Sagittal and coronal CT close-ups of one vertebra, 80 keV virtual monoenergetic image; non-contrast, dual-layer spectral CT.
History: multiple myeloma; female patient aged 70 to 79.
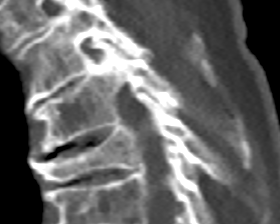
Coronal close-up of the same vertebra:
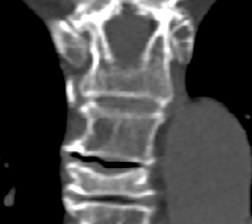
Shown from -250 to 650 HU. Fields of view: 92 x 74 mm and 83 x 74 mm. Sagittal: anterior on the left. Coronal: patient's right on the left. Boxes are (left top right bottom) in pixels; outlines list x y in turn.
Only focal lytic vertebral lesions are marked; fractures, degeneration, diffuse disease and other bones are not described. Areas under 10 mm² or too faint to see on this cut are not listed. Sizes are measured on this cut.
Thoracic spine.
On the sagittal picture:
10 by 8 mm osteolytic lesion, at (60 103 86 131). 8 by 4 mm osteolytic lesion, at (98 191 111 213).
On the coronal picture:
12 by 7 mm osteolytic lesion, at (86 119 112 150). Partly visible osteolytic lesion, at (122 210 142 223).
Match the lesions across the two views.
Sagittal (60 103 86 131) matches coronal (86 119 112 150); AP 9 mm, transverse 9 mm, craniocaudal 10 mm.